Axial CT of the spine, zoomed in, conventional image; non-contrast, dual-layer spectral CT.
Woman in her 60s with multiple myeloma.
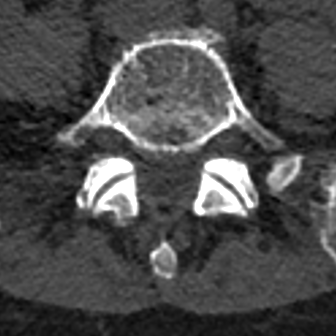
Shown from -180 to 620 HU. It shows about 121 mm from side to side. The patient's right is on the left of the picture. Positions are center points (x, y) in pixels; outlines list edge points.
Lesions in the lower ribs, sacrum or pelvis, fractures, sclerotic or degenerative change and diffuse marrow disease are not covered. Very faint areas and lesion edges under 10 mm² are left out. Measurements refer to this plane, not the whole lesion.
Region: lumbar spine.
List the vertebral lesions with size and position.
Focal lytic lesion, 6 x 3 mm, at center (154, 99).
Focal lytic lesion, 12 x 6 mm, outline (174, 126) (187, 133) (183, 139) (176, 136) (174, 138) (175, 144) (158, 142) (153, 138) (153, 135) (162, 134).
Focal lytic lesion, 7 x 3 mm, at center (206, 88).